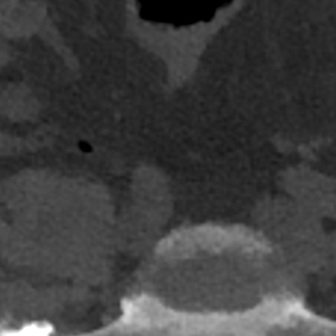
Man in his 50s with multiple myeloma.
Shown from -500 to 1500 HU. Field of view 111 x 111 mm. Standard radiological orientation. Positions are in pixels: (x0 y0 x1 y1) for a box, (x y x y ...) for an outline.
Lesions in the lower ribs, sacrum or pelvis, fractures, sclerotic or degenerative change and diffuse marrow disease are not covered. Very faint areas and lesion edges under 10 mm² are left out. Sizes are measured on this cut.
Spine CT, axial close-up, monoenergetic 40 keV image; non-contrast, dual-layer spectral CT.
Lumbar spine.
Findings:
No focal lytic lesion is marked on this image.